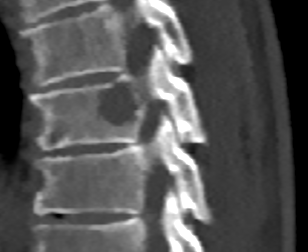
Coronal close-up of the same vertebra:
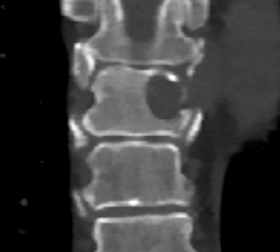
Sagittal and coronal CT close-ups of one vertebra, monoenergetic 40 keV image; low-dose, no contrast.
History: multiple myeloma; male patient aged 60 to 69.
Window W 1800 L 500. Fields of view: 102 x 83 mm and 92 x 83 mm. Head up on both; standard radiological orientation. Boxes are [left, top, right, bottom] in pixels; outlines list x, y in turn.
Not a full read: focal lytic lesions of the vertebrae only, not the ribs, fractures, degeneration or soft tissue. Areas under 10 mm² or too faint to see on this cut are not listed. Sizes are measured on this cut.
Thoracic spine.
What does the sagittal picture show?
7 mm focal lytic lesion, at [69, 39, 84, 54]. 9 mm focal lytic lesion, at [46, 125, 66, 145]. 15 mm focal lytic lesion, at [99, 83, 136, 125].
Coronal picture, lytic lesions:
16 mm focal lytic lesion, at [146, 76, 182, 118].
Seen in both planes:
Sagittal [99, 83, 136, 125] matches coronal [146, 76, 182, 118]; AP 12 mm, transverse 12 mm, craniocaudal 14 mm.